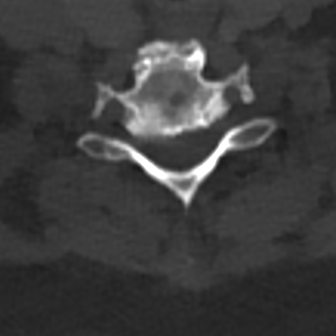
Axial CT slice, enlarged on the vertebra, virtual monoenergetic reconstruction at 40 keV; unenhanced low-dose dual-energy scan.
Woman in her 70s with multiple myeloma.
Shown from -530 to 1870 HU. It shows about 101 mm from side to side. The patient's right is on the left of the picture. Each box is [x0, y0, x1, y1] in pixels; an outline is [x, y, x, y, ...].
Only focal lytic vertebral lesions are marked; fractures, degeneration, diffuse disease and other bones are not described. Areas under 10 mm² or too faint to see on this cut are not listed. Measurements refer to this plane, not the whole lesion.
Cervical spine.
Levels in the slice: C5, C6 and C7.
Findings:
5 x 3 mm lytic lesion, at [170, 95, 184, 106].